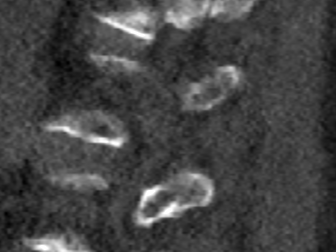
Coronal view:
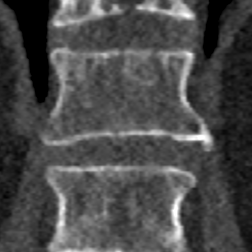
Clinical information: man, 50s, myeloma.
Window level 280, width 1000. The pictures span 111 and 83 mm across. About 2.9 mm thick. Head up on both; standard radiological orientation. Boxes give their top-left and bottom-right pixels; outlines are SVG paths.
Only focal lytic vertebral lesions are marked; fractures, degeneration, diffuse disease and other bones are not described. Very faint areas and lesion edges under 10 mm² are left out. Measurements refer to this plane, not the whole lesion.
Sagittal and coronal CT close-ups of one vertebra, conventional reconstruction; non-contrast, dual-layer spectral CT.
Thoracic and lumbar spine.
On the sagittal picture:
5 x 2 mm osteolytic lesion, at x1=96 y1=127 x2=111 y2=134.
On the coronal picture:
Osteolytic lesion, partly shown, at x1=104 y1=0 x2=144 y2=12.